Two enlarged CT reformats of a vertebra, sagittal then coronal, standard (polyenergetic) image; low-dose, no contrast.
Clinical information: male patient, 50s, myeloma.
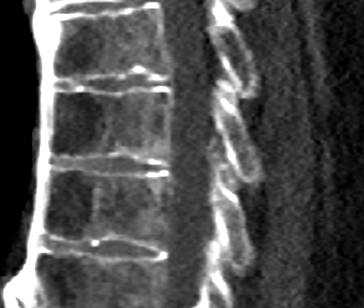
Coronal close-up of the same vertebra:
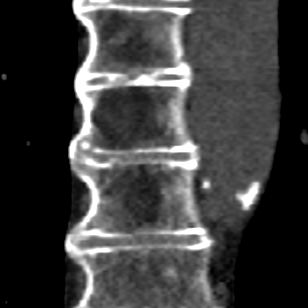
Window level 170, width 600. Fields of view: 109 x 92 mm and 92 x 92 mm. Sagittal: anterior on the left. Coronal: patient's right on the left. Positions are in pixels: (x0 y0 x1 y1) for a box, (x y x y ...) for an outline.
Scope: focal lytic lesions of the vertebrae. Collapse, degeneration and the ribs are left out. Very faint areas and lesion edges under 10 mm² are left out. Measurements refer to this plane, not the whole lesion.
The pictures show the thoracic spine.
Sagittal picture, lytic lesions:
[{"label": "lytic lesion", "size": "17 x 10 mm", "location": "(57 24 94 75)"},
{"label": "lytic lesion", "size": "20 x 15 mm", "location": "(53 92 104 154)"},
{"label": "lytic lesion", "size": "6 x 3 mm", "location": "seen as 2 separate areas, of which the first was measured, (152 112 163 132) and (154 92 166 103)"},
{"label": "lytic lesion", "size": "20 x 13 mm", "location": "(47 170 91 235)"},
{"label": "lytic lesion", "size": "partly visible", "location": "outline (47 254 54 258 69 258 82 269 81 275 74 279 67 278 65 281 66 287 75 296 72 304 67 307 61 306 60 298 37 268 37 260)"},
{"label": "lytic lesion", "size": "partly visible", "location": "(107 288 134 307)"}]
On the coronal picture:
[{"label": "lytic lesion", "size": "22 x 14 mm", "location": "(99 12 165 67)"},
{"label": "lytic lesion", "size": "23 x 18 mm", "location": "outline (130 86 142 86 150 92 163 94 163 102 154 111 154 120 163 129 163 136 137 139 130 147 113 147 106 144 93 122 93 111 105 91)"},
{"label": "lytic lesion", "size": "20 x 18 mm", "location": "(103 164 166 228)"}]
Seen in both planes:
Sagittal (57 24 94 75) matches coronal (99 12 165 67); AP 11 mm, transverse 20 mm, craniocaudal 17 mm.
The lesion at (53 92 104 154) (sagittal) is the one at (93 86 163 147) (coronal): 15 mm front to back, 21 mm side to side, 19 mm tall.
Sagittal (47 170 91 235) matches coronal (103 164 166 228); AP 13 mm, transverse 19 mm, craniocaudal 20 mm.